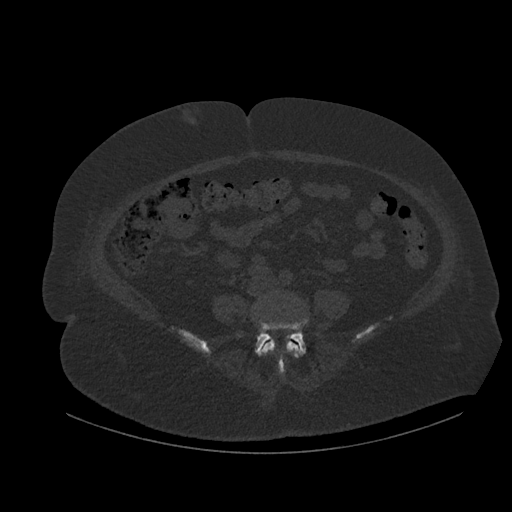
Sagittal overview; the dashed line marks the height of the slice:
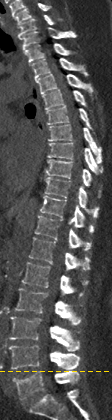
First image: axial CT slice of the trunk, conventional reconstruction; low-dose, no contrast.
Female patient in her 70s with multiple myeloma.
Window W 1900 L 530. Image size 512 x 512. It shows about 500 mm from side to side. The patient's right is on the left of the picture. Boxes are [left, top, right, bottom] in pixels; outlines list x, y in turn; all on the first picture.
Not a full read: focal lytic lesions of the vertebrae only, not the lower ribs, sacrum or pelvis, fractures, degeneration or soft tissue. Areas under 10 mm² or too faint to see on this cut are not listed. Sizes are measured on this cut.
The slice cuts parts of L4 and L5.
Recorded lesions:
No lytic lesion was outlined on this cut.